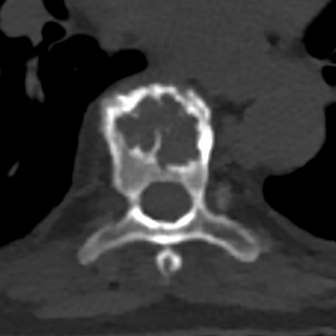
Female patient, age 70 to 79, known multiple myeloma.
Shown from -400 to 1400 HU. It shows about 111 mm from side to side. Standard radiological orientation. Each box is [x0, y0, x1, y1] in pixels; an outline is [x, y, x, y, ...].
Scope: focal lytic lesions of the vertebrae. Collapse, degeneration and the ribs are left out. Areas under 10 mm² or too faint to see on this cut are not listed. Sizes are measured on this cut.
Axial CT of the spine, zoomed in, virtual monoenergetic reconstruction at 40 keV; non-contrast, dual-layer spectral CT.
Region: thoracic spine.
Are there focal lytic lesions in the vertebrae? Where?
- 30 x 22 mm lytic lesion, outline [164, 94, 180, 103, 185, 121, 188, 117, 197, 120, 193, 124, 198, 133, 195, 139, 198, 153, 186, 157, 182, 163, 168, 163, 163, 169, 158, 162, 161, 134, 157, 129, 153, 145, 144, 151, 138, 143, 129, 148, 125, 135, 113, 122, 126, 115, 135, 116, 137, 103, 144, 99, 155, 99, 161, 104].